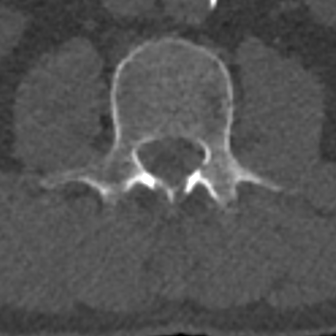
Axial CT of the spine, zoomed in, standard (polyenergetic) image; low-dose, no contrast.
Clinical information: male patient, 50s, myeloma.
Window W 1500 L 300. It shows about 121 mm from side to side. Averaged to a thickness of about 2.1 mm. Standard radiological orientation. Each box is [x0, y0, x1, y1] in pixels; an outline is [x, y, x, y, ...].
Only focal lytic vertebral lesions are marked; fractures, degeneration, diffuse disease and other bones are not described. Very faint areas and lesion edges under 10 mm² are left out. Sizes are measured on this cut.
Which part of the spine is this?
Region: lumbar spine.
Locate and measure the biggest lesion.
15 x 7 mm focal osteolytic lesion, at [116, 75, 137, 117].
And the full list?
- 15 x 7 mm focal osteolytic lesion, at [116, 75, 137, 117].
- 10 x 5 mm focal osteolytic lesion, at [207, 94, 222, 120].